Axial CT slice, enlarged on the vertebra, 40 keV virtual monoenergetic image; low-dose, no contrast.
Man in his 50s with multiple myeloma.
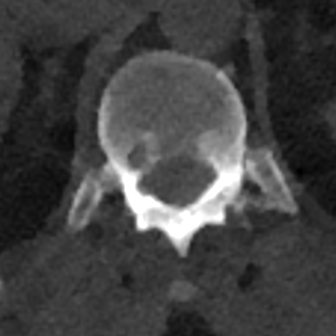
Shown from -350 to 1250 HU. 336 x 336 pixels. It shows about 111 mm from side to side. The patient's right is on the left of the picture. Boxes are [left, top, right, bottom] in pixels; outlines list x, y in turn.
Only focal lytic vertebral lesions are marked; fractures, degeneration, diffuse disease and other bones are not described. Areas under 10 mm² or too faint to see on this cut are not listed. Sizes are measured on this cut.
Region: thoracic spine.
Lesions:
| Finding | Size | Location |
|---|---|---|
| focal osteolytic lesion | 9 mm | outline [141, 142, 145, 146, 144, 161, 138, 167, 132, 167, 128, 161, 128, 155] |